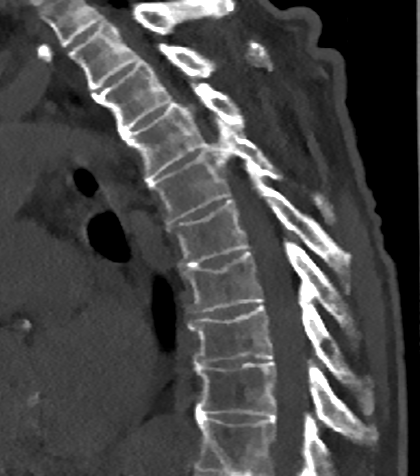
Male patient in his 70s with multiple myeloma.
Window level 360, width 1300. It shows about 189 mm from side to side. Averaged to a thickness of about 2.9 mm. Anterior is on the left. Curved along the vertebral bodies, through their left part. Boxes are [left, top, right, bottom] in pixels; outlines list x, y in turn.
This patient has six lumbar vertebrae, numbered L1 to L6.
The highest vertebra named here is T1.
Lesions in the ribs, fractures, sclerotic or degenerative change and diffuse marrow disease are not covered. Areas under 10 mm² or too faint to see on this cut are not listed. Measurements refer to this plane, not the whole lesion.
Spine CT, sagittal reformat, monoenergetic 40 keV image; non-contrast, dual-layer spectral CT.
Vertebrae in view: T1 to T10.
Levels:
T1: [42, 0, 100, 46]
T2: [70, 0, 232, 89]
T3: [94, 44, 261, 135]
T4: [123, 84, 243, 180]
T5: [149, 121, 333, 225]
T6: [168, 168, 347, 290]
T7: [184, 241, 356, 337]
T8: [190, 289, 373, 410]
T9: [196, 362, 378, 441]
T10: [196, 413, 332, 475]
Recorded lesions:
Osteolytic lesion, 5 by 4 mm, at [55, 3, 65, 12]. Osteolytic lesion, 10 by 8 mm, at [112, 84, 131, 103]. Osteolytic lesion, 12 by 7 mm, at [140, 129, 167, 144]. Osteolytic lesion, 6 by 4 mm, at [196, 279, 208, 287]. Osteolytic lesion, 14 by 10 mm, outline [224, 328, 232, 330, 234, 342, 223, 346, 219, 350, 212, 339, 208, 337, 209, 333, 205, 331, 212, 329, 214, 332, 217, 332, 217, 335, 221, 339, 224, 336]. Osteolytic lesion, 9 by 4 mm, at [236, 383, 244, 402]. Osteolytic lesion, 14 by 9 mm, outline [223, 428, 228, 429, 228, 433, 232, 440, 243, 442, 244, 447, 233, 448, 233, 457, 218, 444, 228, 440, 226, 438, 222, 440, 224, 437].
In all, seven osteolytic lesions on this image.